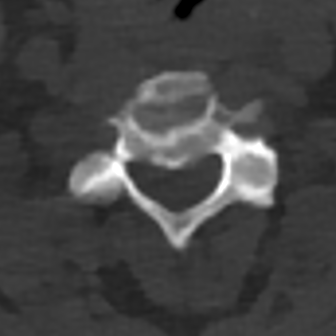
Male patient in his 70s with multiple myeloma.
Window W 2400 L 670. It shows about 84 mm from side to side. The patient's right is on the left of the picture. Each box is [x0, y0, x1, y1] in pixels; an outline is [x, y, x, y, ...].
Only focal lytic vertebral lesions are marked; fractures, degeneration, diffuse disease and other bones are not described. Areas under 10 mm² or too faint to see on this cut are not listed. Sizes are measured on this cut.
Spine CT, axial close-up, 40 keV virtual monoenergetic image; non-contrast, dual-layer spectral CT.
Region: cervical spine.
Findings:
No focal lytic lesion is marked on this image.